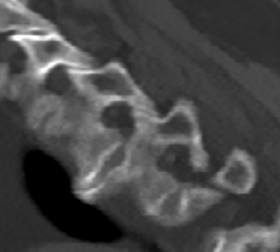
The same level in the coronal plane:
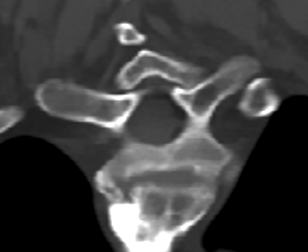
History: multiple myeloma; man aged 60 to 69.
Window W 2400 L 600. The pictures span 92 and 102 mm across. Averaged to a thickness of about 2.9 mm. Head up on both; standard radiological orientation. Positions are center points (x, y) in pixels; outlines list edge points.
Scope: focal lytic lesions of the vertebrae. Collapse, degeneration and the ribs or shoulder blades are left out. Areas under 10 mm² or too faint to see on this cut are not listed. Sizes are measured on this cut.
Two enlarged CT reformats of a vertebra, sagittal then coronal, 40 keV virtual monoenergetic image; unenhanced low-dose dual-energy scan.
The pictures show the cervical and thoracic spine.
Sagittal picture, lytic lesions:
- Lytic lesion, 0.8 x 0.5 cm, at center (104, 82).
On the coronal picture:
Lytic lesion, 0.8 x 0.4 cm, at center (204, 96).
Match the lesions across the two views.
Sagittal center (104, 82) matches coronal center (204, 96).